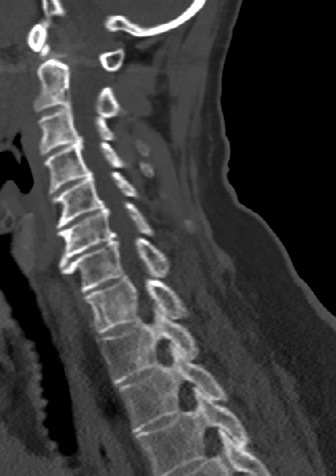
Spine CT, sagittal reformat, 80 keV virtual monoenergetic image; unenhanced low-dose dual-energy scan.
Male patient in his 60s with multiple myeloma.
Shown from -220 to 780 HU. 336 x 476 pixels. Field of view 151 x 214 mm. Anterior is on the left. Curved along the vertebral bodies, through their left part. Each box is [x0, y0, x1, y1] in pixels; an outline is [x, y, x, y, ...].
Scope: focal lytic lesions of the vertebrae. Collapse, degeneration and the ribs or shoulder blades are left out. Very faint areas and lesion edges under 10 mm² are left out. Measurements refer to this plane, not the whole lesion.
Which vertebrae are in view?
Vertebrae in view: C1 to T5.
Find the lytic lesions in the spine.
0.4 x 0.3 cm lytic lesion, at [81, 201, 89, 207].
0.6 x 0.4 cm lytic lesion, at [166, 448, 175, 459].